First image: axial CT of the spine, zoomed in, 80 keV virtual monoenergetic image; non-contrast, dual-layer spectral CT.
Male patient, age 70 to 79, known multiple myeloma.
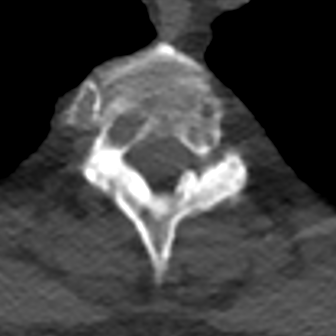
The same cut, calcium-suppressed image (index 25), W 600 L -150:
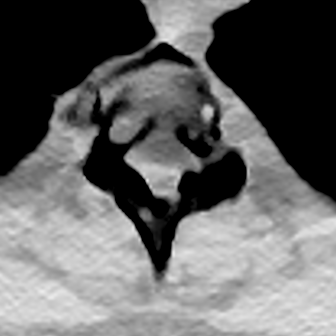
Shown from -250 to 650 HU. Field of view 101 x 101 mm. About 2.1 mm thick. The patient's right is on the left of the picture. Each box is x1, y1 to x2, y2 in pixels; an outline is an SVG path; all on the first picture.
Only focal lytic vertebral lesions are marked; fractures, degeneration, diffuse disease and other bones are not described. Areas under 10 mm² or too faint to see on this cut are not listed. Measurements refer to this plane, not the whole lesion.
Region: thoracic spine.
Levels in the slice: T1 and T2.
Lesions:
| Label | Size on this cut | Position |
|---|---|---|
| focal lytic lesion | 12 x 8 mm | x1=109 y1=114 x2=146 y2=142 |